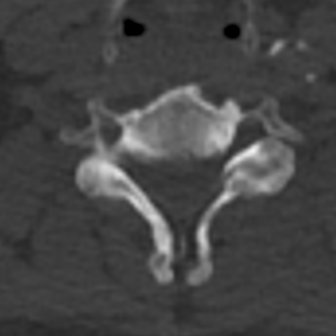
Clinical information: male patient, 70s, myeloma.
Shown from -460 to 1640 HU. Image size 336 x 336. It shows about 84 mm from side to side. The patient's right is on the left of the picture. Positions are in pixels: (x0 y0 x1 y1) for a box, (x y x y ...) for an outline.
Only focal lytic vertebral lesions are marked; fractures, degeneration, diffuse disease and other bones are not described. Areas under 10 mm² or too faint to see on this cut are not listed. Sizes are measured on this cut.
Axial CT slice, enlarged on the vertebra, conventional image; low-dose, no contrast.
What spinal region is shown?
Cervical spine.
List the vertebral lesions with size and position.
No lytic lesion is recorded on this cut.